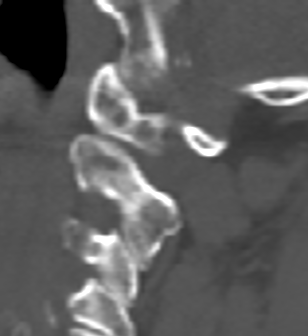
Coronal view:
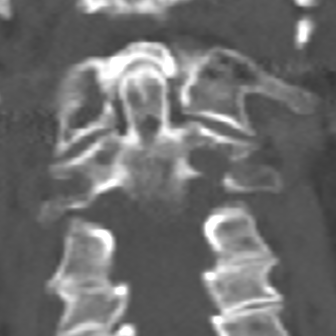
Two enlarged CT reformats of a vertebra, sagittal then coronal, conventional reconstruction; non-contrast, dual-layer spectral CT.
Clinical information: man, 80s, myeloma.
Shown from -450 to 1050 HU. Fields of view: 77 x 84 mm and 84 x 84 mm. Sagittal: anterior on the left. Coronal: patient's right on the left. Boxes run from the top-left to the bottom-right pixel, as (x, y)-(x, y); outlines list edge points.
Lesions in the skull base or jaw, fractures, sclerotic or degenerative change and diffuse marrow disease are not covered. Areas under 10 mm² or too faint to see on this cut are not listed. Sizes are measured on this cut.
Cervical spine.
Centered on C2. Also in view: C1, C3, C4 and C5.
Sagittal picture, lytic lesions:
- Focal lytic lesion, 7 x 3 mm, at (90, 156)-(118, 169).
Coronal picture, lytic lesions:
- Focal lytic lesion, 11 x 6 mm, outline (88, 86) (98, 91) (98, 112) (86, 123) (74, 127) (72, 117) (84, 104) (84, 90); attenuation near 40 HU.